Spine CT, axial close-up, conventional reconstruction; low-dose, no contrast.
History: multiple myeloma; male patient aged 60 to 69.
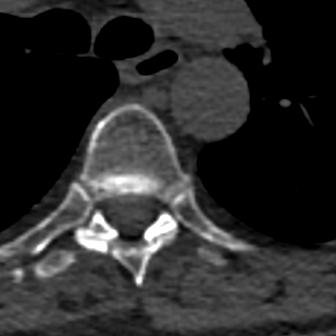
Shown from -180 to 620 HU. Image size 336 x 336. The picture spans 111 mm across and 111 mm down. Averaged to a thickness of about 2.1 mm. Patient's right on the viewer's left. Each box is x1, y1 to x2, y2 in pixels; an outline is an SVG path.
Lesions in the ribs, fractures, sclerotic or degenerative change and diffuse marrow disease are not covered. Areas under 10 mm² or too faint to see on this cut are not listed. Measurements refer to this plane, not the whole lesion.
Region: thoracic spine.
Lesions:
- 15 x 6 mm lytic lesion, at x1=116 y1=113 x2=158 y2=132.